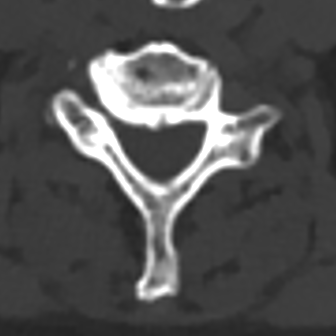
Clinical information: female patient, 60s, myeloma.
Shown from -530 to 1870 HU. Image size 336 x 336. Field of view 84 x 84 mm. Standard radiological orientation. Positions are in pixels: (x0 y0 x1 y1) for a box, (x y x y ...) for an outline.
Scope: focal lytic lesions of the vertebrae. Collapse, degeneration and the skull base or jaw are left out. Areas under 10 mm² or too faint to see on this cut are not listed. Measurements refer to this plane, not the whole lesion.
Axial CT slice, enlarged on the vertebra, monoenergetic 40 keV image; low-dose technique without contrast.
The slice lies in the cervical spine.
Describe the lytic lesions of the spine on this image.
No lytic lesion is recorded on this cut.